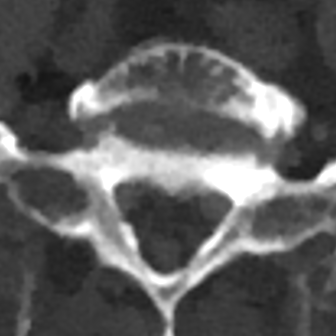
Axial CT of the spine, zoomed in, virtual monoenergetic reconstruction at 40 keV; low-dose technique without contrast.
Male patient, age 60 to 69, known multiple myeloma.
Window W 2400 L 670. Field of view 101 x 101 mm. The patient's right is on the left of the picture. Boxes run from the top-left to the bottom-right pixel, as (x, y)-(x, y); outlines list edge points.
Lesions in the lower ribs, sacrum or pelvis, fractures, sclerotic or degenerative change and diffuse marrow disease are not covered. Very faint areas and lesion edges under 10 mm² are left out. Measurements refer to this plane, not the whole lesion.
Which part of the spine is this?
Region: lumbar spine.
Vertebra: (70, 43)-(303, 137).
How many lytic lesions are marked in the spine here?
One osteolytic lesion.
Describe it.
- Osteolytic lesion, 11 x 8 mm, seen as 3 separate areas, of which the first was measured, (179, 53)-(206, 88), (167, 53)-(176, 71) and (136, 66)-(152, 75).